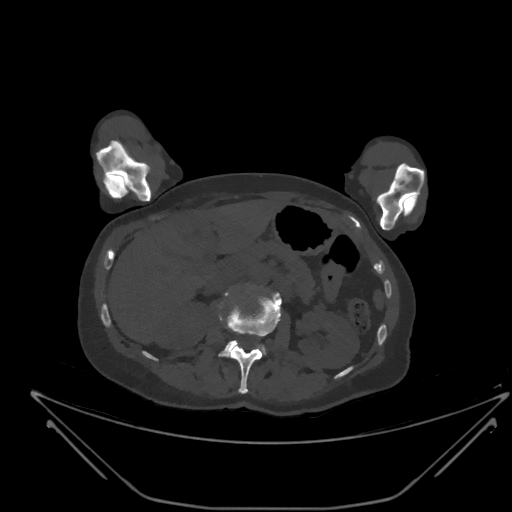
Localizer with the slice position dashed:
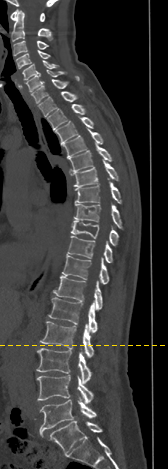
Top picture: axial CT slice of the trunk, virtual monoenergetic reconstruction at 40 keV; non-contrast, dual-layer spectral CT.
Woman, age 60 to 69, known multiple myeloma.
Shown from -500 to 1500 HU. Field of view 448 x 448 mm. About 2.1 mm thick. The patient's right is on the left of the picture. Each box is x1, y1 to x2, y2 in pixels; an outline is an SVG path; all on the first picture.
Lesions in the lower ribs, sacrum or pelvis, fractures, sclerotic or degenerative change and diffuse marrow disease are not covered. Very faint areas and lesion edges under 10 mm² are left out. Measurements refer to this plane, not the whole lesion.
Levels in the slice: L2 and L3.
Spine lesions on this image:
No focal lytic lesion is marked on this image.